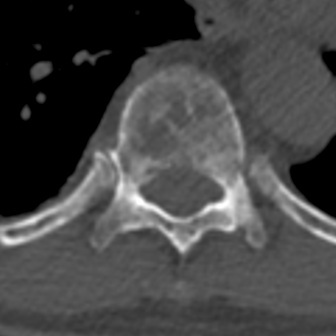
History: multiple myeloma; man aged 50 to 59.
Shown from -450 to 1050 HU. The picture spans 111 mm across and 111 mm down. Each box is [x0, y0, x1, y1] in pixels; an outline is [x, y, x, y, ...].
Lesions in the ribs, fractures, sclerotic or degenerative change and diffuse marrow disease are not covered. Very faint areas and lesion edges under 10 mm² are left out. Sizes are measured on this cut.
Spine CT, axial close-up, conventional reconstruction; low-dose technique without contrast.
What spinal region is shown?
Thoracic spine.
This is T11.
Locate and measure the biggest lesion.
24 x 16 mm focal osteolytic lesion, outline [169, 91, 177, 92, 178, 97, 183, 98, 183, 107, 186, 113, 192, 116, 181, 128, 170, 119, 164, 119, 170, 134, 178, 143, 167, 156, 152, 157, 148, 154, 140, 154, 131, 147, 133, 141, 138, 144, 144, 142, 137, 131, 137, 120, 145, 116, 151, 124, 155, 124, 164, 119, 170, 109].
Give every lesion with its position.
- 24 x 16 mm focal osteolytic lesion, outline [169, 91, 177, 92, 178, 97, 183, 98, 183, 107, 186, 113, 192, 116, 181, 128, 170, 119, 164, 119, 170, 134, 178, 143, 167, 156, 152, 157, 148, 154, 140, 154, 131, 147, 133, 141, 138, 144, 144, 142, 137, 131, 137, 120, 145, 116, 151, 124, 155, 124, 164, 119, 170, 109].
- 8 x 7 mm focal osteolytic lesion, at [196, 95, 220, 117].